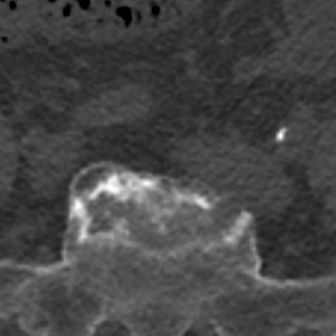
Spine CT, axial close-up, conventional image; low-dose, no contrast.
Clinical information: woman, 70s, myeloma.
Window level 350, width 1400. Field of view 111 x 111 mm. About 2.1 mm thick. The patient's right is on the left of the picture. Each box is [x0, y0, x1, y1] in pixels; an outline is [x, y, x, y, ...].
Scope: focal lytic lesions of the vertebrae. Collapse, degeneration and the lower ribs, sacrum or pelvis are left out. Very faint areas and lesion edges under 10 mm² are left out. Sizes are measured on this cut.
Lumbar spine.
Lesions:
No focal lytic lesion is marked on this image.